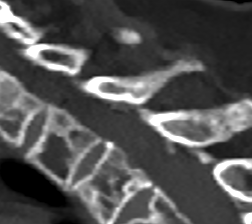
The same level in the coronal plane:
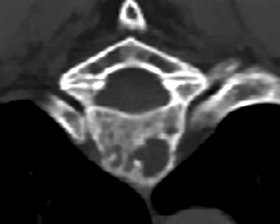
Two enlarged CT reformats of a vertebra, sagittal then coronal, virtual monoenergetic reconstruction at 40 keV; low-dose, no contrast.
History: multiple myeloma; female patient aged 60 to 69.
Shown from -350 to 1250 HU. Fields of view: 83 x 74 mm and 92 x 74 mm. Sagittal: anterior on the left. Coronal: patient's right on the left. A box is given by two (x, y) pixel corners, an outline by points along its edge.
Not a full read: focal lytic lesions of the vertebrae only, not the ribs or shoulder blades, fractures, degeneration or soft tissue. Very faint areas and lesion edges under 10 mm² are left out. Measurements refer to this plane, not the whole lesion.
The pictures show the cervical and thoracic spine.
Centered on T2. Also in view: C7, T1, T3 and T4.
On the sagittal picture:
| Label | Size on this cut | Position |
|---|---|---|
| lytic lesion | partly shown | (0, 110)-(23, 135) |
| lytic lesion | 15 x 10 mm | (39, 133)-(71, 177) |
| lytic lesion | 7 x 3 mm | (69, 131)-(90, 141) |
| lytic lesion | 13 x 10 mm | outline (113, 157) (121, 158) (120, 169) (130, 178) (124, 182) (120, 191) (115, 190) (107, 195) (96, 185) (94, 186) (93, 181) (102, 174) (111, 187) (116, 185) (118, 176) (114, 172) (102, 172) (101, 169) (102, 166) (113, 165) (111, 161) |
| lytic lesion | partly shown | (158, 205)-(183, 223) |
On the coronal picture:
| Finding | Size | Location |
|---|---|---|
| lytic lesion | 14 x 11 mm | (128, 135)-(169, 176) |
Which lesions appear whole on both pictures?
Sagittal (39, 133)-(71, 177) matches coronal (128, 135)-(169, 176).